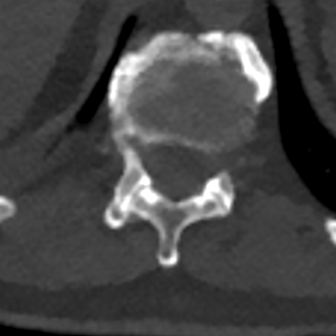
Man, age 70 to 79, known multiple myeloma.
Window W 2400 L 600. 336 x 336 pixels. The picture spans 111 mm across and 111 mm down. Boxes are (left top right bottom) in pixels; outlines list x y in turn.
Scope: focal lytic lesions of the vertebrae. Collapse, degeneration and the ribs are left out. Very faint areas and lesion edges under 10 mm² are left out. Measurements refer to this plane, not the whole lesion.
Axial CT slice, enlarged on the vertebra, 40 keV virtual monoenergetic image; low-dose technique without contrast.
The slice lies in the thoracic spine.
Lesions:
No lytic lesion is recorded on this cut.